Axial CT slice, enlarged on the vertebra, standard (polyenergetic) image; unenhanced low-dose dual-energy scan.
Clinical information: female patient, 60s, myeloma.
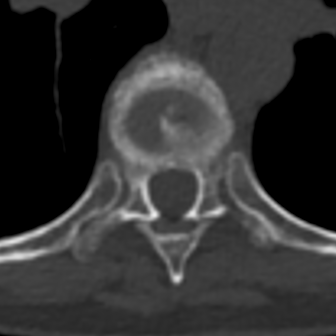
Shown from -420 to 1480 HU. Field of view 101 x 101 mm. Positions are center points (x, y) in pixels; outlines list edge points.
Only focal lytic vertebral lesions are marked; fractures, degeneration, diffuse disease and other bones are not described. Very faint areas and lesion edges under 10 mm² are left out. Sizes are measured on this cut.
Region: thoracic spine.
The slice cuts parts of T8 and T9.
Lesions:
No lytic lesion was outlined on this cut.